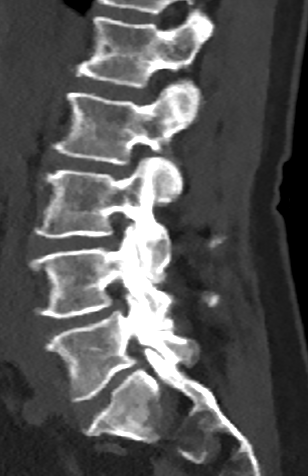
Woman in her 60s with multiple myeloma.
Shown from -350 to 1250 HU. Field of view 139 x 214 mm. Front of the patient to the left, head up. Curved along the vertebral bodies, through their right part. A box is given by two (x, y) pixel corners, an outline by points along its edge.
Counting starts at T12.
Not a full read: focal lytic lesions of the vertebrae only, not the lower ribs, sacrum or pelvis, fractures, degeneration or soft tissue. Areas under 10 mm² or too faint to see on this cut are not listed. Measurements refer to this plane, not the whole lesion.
Sagittal reconstruction of a spine CT, virtual monoenergetic reconstruction at 40 keV; non-contrast, dual-layer spectral CT.
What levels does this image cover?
Vertebrae in view: T12 to L5.
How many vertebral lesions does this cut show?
Three focal osteolytic lesions.
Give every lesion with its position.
- Focal osteolytic lesion, 10 x 7 mm, at (108, 25)-(125, 43).
- Focal osteolytic lesion, 11 x 8 mm, outline (87, 188) (92, 190) (92, 193) (97, 199) (97, 205) (88, 211) (79, 209) (80, 197) (85, 193).
- Focal osteolytic lesion, 5 x 3 mm, at (113, 194)-(120, 203).